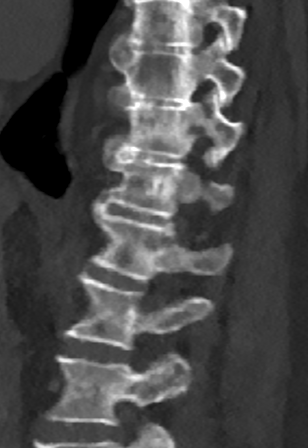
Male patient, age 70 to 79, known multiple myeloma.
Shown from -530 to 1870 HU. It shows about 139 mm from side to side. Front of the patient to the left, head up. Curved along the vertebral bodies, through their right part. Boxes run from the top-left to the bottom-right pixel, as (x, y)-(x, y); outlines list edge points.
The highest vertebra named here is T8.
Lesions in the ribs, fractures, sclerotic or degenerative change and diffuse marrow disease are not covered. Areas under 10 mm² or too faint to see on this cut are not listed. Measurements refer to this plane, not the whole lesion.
Sagittal reconstruction of a spine CT, virtual monoenergetic reconstruction at 40 keV; low-dose, no contrast.
Vertebrae in view: T8 to L3.
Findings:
10 x 8 mm focal lytic lesion, at (146, 9)-(164, 30).
19 x 12 mm focal lytic lesion, at (135, 55)-(173, 83).
8 x 5 mm focal lytic lesion, at (118, 248)-(129, 266).
4 x 3 mm focal lytic lesion, at (96, 324)-(104, 332).